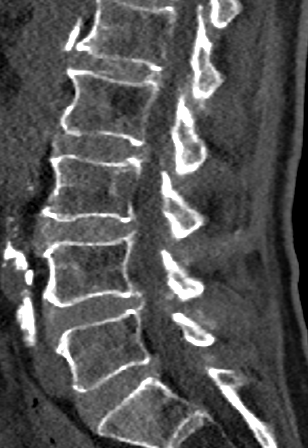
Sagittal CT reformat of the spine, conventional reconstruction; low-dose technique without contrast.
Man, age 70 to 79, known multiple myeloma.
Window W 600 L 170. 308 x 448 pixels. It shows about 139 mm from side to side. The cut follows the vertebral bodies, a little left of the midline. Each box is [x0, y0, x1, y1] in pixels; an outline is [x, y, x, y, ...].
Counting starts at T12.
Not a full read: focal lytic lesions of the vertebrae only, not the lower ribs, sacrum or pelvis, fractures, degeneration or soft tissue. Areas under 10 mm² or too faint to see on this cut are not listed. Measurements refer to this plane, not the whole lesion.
Vertebrae in view: T12 to L5.
Lesions:
13 x 6 mm focal osteolytic lesion, at [111, 98, 137, 114].
14 x 7 mm focal osteolytic lesion, at [119, 173, 134, 202].